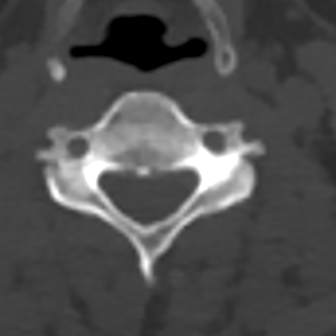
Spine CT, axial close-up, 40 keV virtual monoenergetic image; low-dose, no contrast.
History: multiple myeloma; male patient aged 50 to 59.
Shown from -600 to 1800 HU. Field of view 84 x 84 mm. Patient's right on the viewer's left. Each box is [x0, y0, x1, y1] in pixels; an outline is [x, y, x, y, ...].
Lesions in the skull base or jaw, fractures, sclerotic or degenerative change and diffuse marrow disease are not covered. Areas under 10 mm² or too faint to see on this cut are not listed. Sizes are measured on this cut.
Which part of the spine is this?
The slice lies in the cervical spine.
Vertebra: [39, 92, 261, 279].
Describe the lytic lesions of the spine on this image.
No lytic lesion is recorded on this cut.